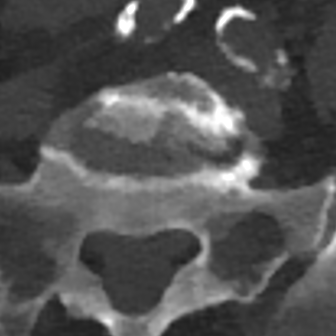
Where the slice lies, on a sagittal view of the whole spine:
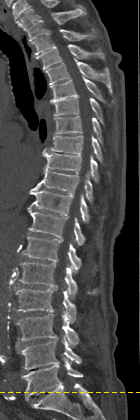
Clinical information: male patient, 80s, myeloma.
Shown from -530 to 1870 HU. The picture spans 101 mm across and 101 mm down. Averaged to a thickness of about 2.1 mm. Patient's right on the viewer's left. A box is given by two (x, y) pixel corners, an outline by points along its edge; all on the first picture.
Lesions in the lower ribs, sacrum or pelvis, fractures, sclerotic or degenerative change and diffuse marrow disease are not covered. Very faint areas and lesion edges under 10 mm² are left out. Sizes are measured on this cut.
Top picture: axial CT of the spine, zoomed in, monoenergetic 40 keV image; low-dose technique without contrast.
The slice passes through L5.
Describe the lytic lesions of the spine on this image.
No lytic lesion was outlined on this cut.